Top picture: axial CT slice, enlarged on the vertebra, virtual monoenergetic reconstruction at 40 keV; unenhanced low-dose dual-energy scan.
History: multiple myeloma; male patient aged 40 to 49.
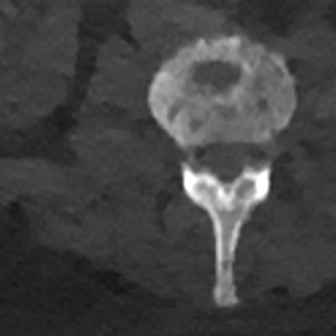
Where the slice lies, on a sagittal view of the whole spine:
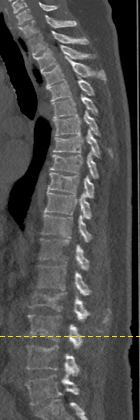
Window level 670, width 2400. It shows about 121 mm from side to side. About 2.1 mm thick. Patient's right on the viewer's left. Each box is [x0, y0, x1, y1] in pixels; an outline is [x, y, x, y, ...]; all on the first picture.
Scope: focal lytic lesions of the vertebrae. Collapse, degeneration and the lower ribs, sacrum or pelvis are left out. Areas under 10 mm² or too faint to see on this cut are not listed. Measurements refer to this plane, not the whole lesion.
This is L3.
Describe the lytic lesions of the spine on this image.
Focal lytic lesion, 8 x 3 mm, in 2 parts (size of the first), [170, 99, 185, 117] and [190, 120, 201, 131]. Focal lytic lesion, 5 x 3 mm, at [257, 98, 266, 112].
Total: two focal lytic lesions. The largest measures 8 x 3 mm.